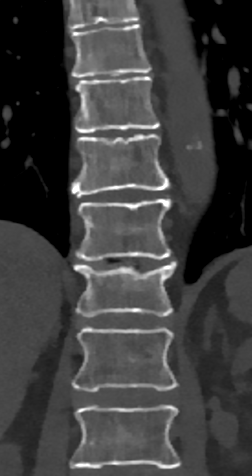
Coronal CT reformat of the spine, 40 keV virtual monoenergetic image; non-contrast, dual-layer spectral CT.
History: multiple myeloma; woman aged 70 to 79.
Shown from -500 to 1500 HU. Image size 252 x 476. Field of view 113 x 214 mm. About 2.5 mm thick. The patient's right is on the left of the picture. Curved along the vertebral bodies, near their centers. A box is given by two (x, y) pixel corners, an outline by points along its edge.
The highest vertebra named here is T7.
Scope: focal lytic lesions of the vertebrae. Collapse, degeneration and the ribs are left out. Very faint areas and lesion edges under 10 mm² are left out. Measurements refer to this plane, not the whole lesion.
Vertebrae in view: T7 to L2.
Vertebrae:
T7: (70, 0)-(137, 27)
T8: (72, 26)-(151, 75)
T9: (74, 77)-(158, 131)
T10: (72, 136)-(168, 195)
T11: (76, 199)-(171, 260)
T12: (74, 263)-(175, 316)
L1: (72, 329)-(177, 390)
L2: (70, 405)-(180, 467)
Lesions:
6 x 2 mm osteolytic lesion, at (92, 3)-(96, 15). 9 x 4 mm osteolytic lesion, at (132, 144)-(142, 163). 5 x 3 mm osteolytic lesion, at (79, 376)-(89, 382).
In all, three osteolytic lesions on this image. The largest measures 9 x 4 mm.